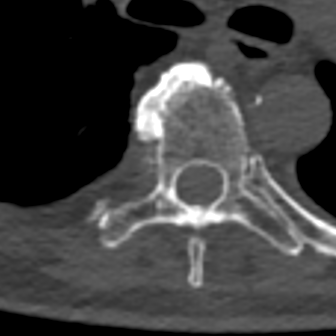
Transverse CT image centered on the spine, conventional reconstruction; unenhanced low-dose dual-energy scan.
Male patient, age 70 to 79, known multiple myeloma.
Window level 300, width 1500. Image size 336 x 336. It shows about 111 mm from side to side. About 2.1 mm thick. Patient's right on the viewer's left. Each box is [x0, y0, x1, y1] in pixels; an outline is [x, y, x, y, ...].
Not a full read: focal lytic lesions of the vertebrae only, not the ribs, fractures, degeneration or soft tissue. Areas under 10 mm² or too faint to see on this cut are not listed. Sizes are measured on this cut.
Region: thoracic spine.
The slice cuts parts of T5 and T6.
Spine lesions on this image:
[{"label": "focal lytic lesion", "size": "0.6 x 0.4 cm", "location": "[206, 96, 220, 112]"}]